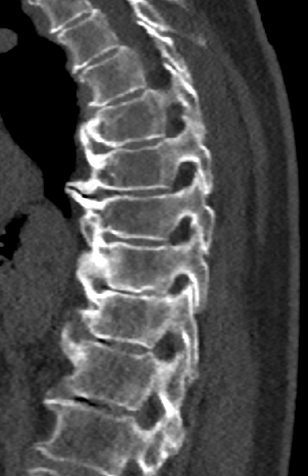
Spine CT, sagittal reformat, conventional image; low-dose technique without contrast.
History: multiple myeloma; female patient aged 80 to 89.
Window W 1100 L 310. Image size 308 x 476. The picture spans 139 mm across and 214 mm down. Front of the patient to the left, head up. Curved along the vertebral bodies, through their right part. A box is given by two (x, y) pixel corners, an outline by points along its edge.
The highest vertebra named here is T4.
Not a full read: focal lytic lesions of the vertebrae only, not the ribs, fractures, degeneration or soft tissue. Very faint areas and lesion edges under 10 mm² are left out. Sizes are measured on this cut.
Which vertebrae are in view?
The image shows T4 to L2.
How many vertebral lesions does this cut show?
One lytic lesion.
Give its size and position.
- Lytic lesion, 8 x 5 mm, at (55, 8)-(71, 19).